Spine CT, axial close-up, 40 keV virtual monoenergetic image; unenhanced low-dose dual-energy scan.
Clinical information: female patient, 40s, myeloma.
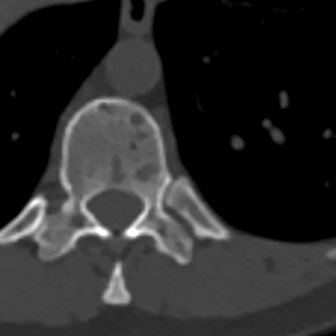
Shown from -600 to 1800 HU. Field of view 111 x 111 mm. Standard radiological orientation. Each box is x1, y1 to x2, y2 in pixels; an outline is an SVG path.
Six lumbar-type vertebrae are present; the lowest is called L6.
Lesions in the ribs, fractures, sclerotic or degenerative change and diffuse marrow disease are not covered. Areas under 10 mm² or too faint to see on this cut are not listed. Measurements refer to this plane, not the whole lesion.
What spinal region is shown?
The slice lies in the thoracic spine.
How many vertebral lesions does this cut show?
Four focal osteolytic lesions.
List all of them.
Focal osteolytic lesion, 5 x 3 mm, at x1=101 y1=103 x2=115 y2=113.
Focal osteolytic lesion, 9 x 3 mm, at x1=113 y1=156 x2=123 y2=183.
Focal osteolytic lesion, 5 x 4 mm, at x1=130 y1=114 x2=141 y2=125.
Focal osteolytic lesion, 7 x 5 mm, at x1=136 y1=165 x2=156 y2=180.